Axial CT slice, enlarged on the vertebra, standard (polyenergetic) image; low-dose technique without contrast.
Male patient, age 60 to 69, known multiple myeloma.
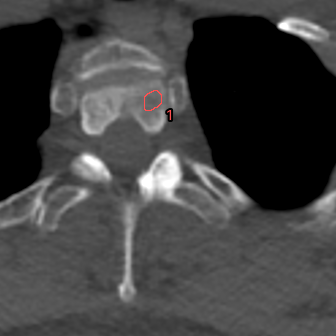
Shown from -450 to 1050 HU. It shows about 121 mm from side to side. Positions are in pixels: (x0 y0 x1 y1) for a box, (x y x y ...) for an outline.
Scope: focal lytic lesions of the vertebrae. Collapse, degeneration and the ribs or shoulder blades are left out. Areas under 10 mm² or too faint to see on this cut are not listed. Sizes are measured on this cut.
Region: thoracic spine.
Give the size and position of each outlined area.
1. Osteolytic lesion, 8 mm, at (145 91 160 109).